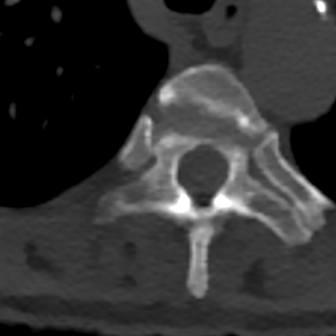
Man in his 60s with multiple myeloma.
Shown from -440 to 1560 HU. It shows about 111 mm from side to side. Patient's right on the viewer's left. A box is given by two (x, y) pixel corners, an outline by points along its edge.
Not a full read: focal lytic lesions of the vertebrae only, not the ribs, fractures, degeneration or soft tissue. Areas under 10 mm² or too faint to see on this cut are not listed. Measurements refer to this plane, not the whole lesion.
Axial CT slice, enlarged on the vertebra, virtual monoenergetic reconstruction at 40 keV; non-contrast, dual-layer spectral CT.
Thoracic spine.
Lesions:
No lytic lesion was outlined on this cut.